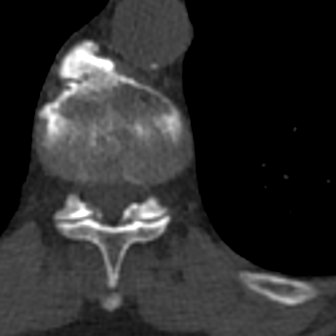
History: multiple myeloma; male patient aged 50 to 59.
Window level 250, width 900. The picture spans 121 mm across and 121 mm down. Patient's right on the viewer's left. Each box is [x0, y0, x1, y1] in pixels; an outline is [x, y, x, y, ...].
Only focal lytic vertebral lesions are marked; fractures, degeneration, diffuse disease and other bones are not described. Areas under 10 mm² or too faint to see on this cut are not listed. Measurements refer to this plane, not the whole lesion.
Axial CT slice, enlarged on the vertebra, 80 keV virtual monoenergetic image; non-contrast, dual-layer spectral CT.
The slice lies in the thoracic spine.
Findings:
No focal lytic lesion is marked on this image.